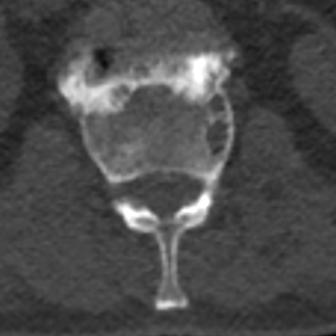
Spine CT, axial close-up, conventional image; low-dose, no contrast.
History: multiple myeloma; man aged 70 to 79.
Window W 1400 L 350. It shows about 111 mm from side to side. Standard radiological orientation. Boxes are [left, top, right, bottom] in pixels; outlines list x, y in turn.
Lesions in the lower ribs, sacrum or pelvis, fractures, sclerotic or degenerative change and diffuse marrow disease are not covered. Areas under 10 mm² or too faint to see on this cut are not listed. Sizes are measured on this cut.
The slice lies in the lumbar spine.
This is L1.
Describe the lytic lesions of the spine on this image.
Lytic lesion, 11 x 6 mm, at [207, 120, 226, 153]. Lytic lesion, 5 x 4 mm, at [210, 97, 223, 110].
Total: two lytic lesions. Largest: 11 x 6 mm.